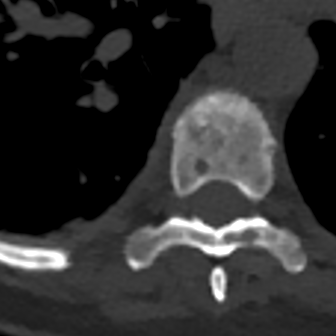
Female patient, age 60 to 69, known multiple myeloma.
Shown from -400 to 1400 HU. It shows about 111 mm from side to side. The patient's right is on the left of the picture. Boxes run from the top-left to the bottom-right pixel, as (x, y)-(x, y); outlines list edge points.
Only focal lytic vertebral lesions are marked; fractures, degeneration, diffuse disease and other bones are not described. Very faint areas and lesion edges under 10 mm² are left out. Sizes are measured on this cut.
Spine CT, axial close-up, virtual monoenergetic reconstruction at 40 keV; low-dose, no contrast.
Region: thoracic spine.
Vertebra: (126, 94)-(306, 270).
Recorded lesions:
- 5 mm focal lytic lesion, at (194, 159)-(208, 173).